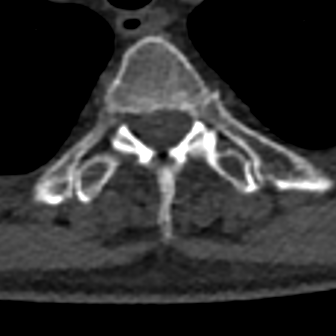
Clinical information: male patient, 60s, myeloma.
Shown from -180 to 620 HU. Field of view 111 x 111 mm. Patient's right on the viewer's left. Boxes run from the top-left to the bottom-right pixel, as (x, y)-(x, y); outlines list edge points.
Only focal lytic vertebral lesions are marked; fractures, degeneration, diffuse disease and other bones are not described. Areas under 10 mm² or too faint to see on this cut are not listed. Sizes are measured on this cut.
Axial CT slice, enlarged on the vertebra, conventional image; non-contrast, dual-layer spectral CT.
Region: thoracic spine.
Levels in the slice: T3 and T4.
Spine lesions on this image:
No lytic lesion was outlined on this cut.